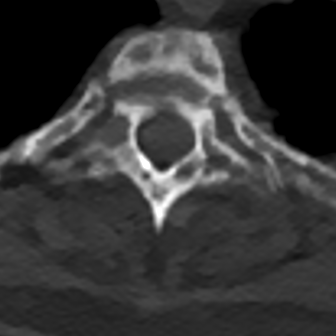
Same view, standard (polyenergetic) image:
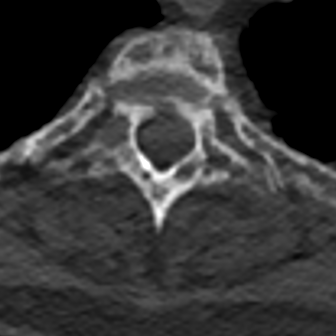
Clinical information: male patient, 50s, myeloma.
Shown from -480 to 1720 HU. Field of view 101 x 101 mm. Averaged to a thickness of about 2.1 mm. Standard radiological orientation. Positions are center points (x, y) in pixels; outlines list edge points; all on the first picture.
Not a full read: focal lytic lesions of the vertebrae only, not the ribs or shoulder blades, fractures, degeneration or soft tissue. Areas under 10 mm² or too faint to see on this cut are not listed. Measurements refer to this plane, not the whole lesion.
Top picture: axial CT slice, enlarged on the vertebra, 40 keV virtual monoenergetic image; low-dose technique without contrast.
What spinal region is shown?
Thoracic spine.
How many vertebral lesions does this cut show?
Three lytic lesions.
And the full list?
- Lytic lesion, 6 mm, at center (140, 52).
- Lytic lesion, 8 mm, seen as 2 separate areas, of which the first was measured, center (203, 66) and center (170, 44).
- Lytic lesion, 10 mm, outline (113, 116) (124, 116) (129, 127) (126, 131) (126, 140) (111, 146) (102, 136) (105, 126).